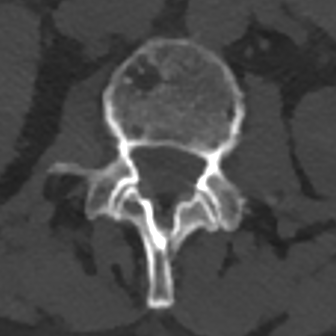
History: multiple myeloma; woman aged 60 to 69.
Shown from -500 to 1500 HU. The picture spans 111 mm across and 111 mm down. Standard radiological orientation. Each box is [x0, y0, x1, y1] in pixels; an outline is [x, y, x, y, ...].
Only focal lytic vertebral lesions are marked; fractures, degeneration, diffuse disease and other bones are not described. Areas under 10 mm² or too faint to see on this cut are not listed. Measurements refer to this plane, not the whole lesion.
Transverse CT image centered on the spine, virtual monoenergetic reconstruction at 40 keV; non-contrast, dual-layer spectral CT.
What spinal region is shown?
Lumbar spine.
The vertebra's cross-section is at [53, 39, 244, 230].
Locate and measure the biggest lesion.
17 x 10 mm focal lytic lesion, in 2 parts (size of the first), outline [139, 57, 145, 57, 147, 62, 158, 70, 164, 81, 177, 82, 161, 82, 148, 91, 136, 88, 126, 71, 130, 66, 138, 65] and [156, 48, 171, 61].
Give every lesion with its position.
17 x 10 mm focal lytic lesion, in 2 parts (size of the first), outline [139, 57, 145, 57, 147, 62, 158, 70, 164, 81, 177, 82, 161, 82, 148, 91, 136, 88, 126, 71, 130, 66, 138, 65] and [156, 48, 171, 61].
4 x 4 mm focal lytic lesion, at [132, 125, 143, 136].